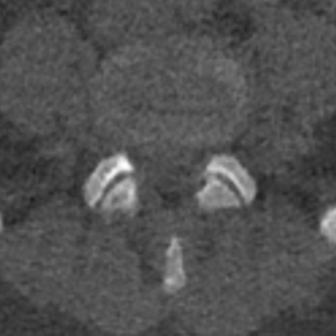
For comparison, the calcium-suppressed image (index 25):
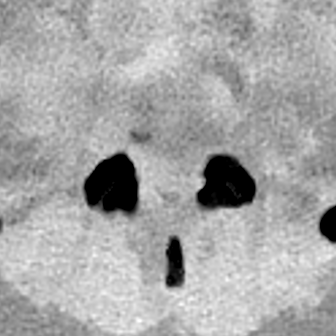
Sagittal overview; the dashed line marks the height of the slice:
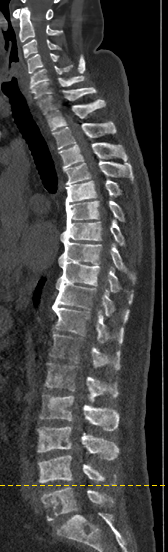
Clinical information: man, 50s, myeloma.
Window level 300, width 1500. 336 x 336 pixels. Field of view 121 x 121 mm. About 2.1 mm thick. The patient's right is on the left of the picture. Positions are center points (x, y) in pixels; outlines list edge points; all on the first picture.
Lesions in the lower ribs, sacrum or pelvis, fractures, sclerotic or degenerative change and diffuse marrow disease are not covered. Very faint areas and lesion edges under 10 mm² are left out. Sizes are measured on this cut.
Top picture: axial CT of the spine, zoomed in, conventional image; unenhanced low-dose dual-energy scan.
Levels in the slice: L4 and L5.
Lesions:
No lytic lesion is recorded on this cut.